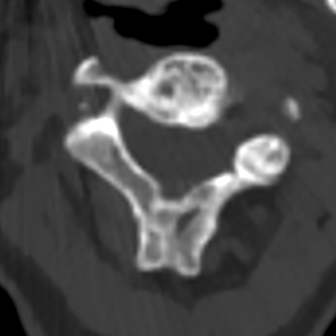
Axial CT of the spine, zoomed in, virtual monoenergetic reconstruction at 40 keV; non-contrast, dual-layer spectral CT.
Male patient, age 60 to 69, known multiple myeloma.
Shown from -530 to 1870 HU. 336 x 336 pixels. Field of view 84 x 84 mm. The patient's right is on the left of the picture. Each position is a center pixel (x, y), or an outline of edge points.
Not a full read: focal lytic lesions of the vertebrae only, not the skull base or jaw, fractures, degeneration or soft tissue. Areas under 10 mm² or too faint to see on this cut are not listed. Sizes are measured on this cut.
Levels in the slice: C2 and C3.
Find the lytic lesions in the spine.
No lytic lesion was outlined on this cut.